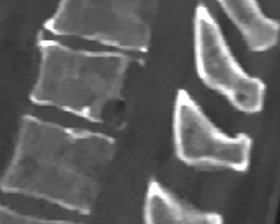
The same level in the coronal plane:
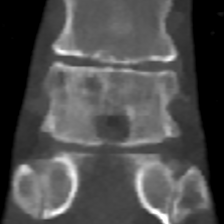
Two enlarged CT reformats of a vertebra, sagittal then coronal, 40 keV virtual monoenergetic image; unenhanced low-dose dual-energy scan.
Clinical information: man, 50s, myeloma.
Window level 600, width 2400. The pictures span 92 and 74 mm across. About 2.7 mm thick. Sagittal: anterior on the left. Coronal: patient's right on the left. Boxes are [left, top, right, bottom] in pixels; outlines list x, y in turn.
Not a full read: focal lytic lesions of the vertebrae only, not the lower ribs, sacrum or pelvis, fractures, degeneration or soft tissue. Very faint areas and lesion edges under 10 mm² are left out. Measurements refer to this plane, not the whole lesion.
Thoracic and lumbar spine.
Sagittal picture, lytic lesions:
- Osteolytic lesion, 10 x 9 mm, at [101, 99, 127, 127].
- Osteolytic lesion, 6 x 5 mm, at [21, 156, 38, 175].
- Osteolytic lesion, 7 x 4 mm, at [89, 163, 106, 181].
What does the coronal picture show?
Osteolytic lesion, 4 x 3 mm, at [54, 72, 64, 85].
Osteolytic lesion, 12 x 9 mm, at [96, 114, 129, 142].
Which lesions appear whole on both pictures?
The lesion at [101, 99, 127, 127] (sagittal) is the one at [96, 114, 129, 142] (coronal): 9 mm front to back, 11 mm side to side, 9 mm tall.